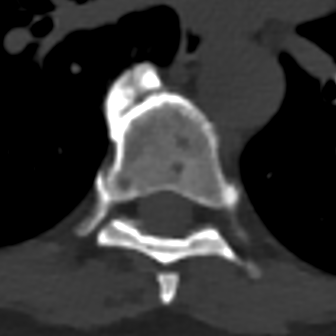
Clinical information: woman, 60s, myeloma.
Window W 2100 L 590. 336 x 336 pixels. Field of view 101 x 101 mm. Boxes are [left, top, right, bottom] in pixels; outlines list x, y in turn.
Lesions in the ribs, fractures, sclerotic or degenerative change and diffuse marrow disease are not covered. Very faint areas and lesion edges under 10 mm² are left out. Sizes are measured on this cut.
Axial CT of the spine, zoomed in, virtual monoenergetic reconstruction at 40 keV; low-dose technique without contrast.
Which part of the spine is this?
Region: thoracic spine.
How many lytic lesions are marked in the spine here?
Two focal osteolytic lesions.
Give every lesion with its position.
- 5 mm focal osteolytic lesion, at [117, 177, 132, 189].
- 4 mm focal osteolytic lesion, at [176, 138, 188, 149].